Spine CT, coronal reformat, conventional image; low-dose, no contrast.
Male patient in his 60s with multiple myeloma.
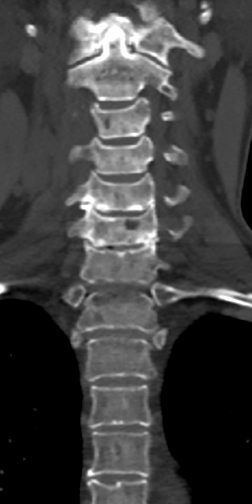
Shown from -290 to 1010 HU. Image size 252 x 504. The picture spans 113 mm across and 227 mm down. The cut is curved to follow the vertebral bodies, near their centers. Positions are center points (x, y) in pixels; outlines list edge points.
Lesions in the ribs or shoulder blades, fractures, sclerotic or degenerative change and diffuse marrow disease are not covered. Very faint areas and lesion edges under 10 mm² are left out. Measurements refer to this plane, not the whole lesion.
Levels shown: C1 to T5.
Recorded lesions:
6 mm focal lytic lesion, at center (131, 224). 5 mm focal lytic lesion, at center (97, 299).
Summary: two focal lytic lesions.